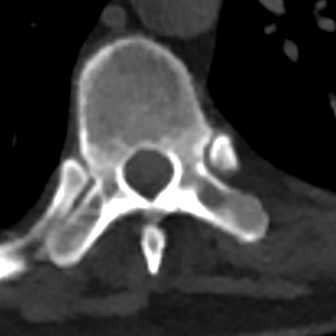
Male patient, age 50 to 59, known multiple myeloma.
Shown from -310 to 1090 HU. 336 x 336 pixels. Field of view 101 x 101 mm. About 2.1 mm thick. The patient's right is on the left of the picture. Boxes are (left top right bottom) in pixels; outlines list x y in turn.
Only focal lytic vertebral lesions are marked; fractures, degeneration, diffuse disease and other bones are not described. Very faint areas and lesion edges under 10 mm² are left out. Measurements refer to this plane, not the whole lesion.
Spine CT, axial close-up, virtual monoenergetic reconstruction at 40 keV; low-dose, no contrast.
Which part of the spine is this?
The slice lies in the thoracic spine.
Vertebra: (50 36 268 266).
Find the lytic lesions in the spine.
Focal lytic lesion, 8 by 6 mm, at (200 186 225 205).